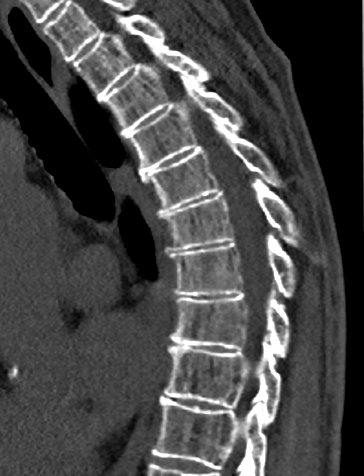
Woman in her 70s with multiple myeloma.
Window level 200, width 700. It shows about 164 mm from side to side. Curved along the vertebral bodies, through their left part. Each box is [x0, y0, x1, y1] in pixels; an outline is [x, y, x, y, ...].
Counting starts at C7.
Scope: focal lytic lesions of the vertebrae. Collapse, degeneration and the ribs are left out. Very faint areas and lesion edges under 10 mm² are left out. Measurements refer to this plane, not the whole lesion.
Spine CT, sagittal reformat, standard (polyenergetic) image; low-dose, no contrast.
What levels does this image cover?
The image shows C7 to T11.
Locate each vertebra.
C7: [22, 0, 63, 22]
T1: [44, 0, 134, 60]
T2: [74, 15, 163, 97]
T3: [99, 41, 207, 132]
T4: [126, 75, 242, 170]
T5: [139, 122, 282, 210]
T6: [159, 178, 317, 257]
T7: [171, 234, 295, 296]
T8: [172, 296, 290, 356]
T9: [164, 340, 281, 423]
T10: [152, 398, 266, 475]
T11: [148, 465, 249, 475]
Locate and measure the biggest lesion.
Lytic lesion, 1.3 x 0.4 cm, at [221, 414, 229, 443]; about 30 HU inside.
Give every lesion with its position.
Lytic lesion, 0.8 x 0.5 cm, at [91, 71, 107, 83].
Lytic lesion, 0.9 x 0.5 cm, at [104, 38, 119, 55].
Lytic lesion, 1.1 x 0.4 cm, at [190, 314, 198, 337].
Lytic lesion, 1.0 x 0.4 cm, at [190, 371, 199, 392].
Lytic lesion, 0.7 x 0.5 cm, at [207, 365, 220, 376].
Lytic lesion, 0.9 x 0.6 cm, at [192, 415, 206, 434]; about 10 HU inside.
Lytic lesion, 1.3 x 0.4 cm, at [221, 414, 229, 443]; about 30 HU inside.